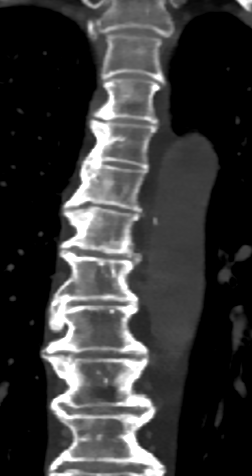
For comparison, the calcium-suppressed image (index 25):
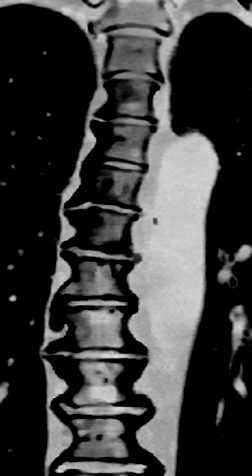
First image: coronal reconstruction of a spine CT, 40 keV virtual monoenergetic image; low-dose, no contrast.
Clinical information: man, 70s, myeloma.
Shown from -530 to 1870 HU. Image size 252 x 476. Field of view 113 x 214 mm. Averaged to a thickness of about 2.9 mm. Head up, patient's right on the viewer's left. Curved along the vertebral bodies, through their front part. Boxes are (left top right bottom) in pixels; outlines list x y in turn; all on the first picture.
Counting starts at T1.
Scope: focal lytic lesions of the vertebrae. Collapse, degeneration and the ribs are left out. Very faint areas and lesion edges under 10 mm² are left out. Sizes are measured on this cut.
Levels shown: T1 to T11.
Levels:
T1: (97 0 174 36)
T2: (101 35 163 80)
T3: (95 79 159 122)
T4: (82 121 154 168)
T5: (66 163 146 210)
T6: (62 208 137 254)
T7: (53 252 137 303)
T8: (45 306 146 353)
T9: (49 356 152 409)
T10: (50 409 163 468)
T11: (49 469 163 475)
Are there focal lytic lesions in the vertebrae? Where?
14 x 7 mm focal lytic lesion, at (95 267 114 292).
16 x 7 mm focal lytic lesion, at (86 310 120 324).
22 x 17 mm focal lytic lesion, at (82 363 121 401).
15 x 11 mm focal lytic lesion, at (99 420 124 452).